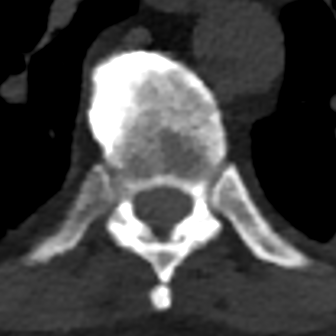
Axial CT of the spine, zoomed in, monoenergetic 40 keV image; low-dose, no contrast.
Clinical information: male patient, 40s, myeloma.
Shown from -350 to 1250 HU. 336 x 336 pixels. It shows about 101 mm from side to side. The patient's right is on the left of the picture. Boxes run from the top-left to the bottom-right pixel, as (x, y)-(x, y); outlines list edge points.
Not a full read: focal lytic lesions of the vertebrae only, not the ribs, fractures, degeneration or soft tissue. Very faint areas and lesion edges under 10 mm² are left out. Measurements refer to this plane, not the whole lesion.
Thoracic spine.
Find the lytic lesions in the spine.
No lytic lesion was outlined on this cut.